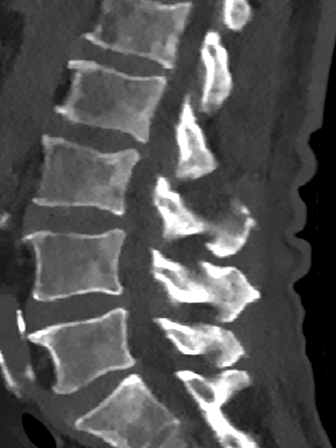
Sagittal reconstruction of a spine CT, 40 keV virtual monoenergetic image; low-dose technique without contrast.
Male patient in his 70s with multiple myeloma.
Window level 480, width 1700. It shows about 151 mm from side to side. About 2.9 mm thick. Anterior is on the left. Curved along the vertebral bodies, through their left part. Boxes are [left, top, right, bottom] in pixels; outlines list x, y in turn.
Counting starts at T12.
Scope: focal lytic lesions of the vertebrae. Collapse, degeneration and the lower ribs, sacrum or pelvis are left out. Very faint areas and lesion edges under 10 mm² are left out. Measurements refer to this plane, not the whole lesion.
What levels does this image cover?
Vertebrae in view: T12 to L5.
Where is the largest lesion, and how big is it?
- Osteolytic lesion, 1.3 x 0.7 cm, seen as 2 separate areas, of which the first was measured, [101, 14, 117, 43] and [112, 0, 133, 16].